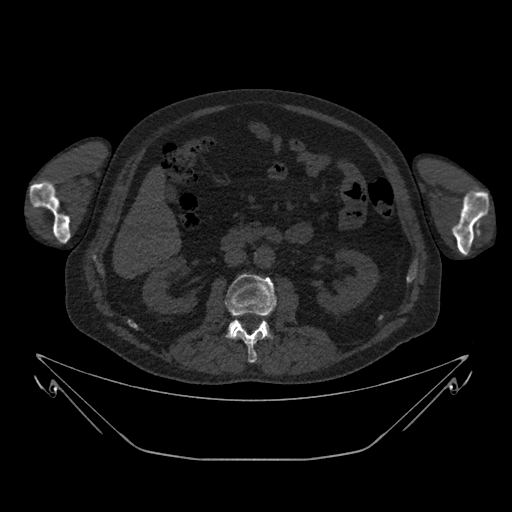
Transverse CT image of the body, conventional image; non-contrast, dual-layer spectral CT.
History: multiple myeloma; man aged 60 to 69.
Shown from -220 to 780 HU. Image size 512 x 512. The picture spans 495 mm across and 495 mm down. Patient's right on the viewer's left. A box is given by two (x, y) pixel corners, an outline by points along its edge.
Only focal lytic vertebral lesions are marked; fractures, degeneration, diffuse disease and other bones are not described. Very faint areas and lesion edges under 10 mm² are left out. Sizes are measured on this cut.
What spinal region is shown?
Lumbar spine.
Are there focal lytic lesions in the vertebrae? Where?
No focal lytic lesion is marked on this image.